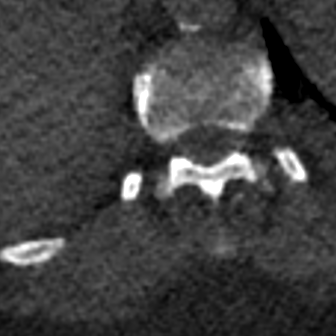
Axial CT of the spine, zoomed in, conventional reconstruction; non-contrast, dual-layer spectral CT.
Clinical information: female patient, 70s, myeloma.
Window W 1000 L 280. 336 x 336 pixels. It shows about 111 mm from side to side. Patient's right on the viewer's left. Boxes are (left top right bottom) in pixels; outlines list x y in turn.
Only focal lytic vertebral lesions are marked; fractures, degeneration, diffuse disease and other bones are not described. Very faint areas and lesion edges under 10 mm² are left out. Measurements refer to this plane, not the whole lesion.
Thoracic spine.
The slice passes through T11.
T11 lies at (133 61 271 198).
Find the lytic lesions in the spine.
No lytic lesion was outlined on this cut.